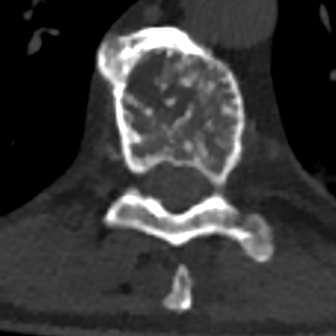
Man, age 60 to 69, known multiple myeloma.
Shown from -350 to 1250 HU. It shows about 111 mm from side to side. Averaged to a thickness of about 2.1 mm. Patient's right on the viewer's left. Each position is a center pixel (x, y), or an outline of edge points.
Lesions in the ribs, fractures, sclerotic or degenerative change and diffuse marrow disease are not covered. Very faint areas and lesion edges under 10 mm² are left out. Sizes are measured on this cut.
Transverse CT image centered on the spine, virtual monoenergetic reconstruction at 40 keV; unenhanced low-dose dual-energy scan.
Region: thoracic spine.
The slice cuts parts of T8 and T9.
Recorded lesions:
Focal osteolytic lesion, 46 x 30 mm, in 2 parts (size of the first), outline (152, 51) (176, 58) (172, 70) (178, 74) (178, 82) (195, 88) (206, 115) (211, 111) (206, 105) (217, 81) (227, 85) (223, 91) (231, 94) (231, 102) (222, 106) (222, 114) (231, 123) (213, 139) (225, 150) (219, 171) (212, 171) (214, 156) (205, 146) (205, 133) (214, 129) (211, 118) (184, 138) (184, 150) (191, 157) (184, 160) (173, 156) (176, 138) (184, 133) (193, 115) (193, 102) (171, 124) (159, 121) (150, 107) (144, 107) (142, 114) (151, 121) (148, 132) (132, 127) (134, 117) (126, 105) (138, 107) (140, 103) (126, 91) (128, 77) and center (150, 147).
In all, one focal osteolytic lesion on this image.